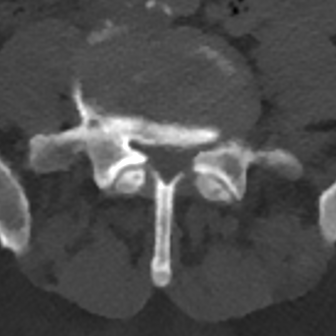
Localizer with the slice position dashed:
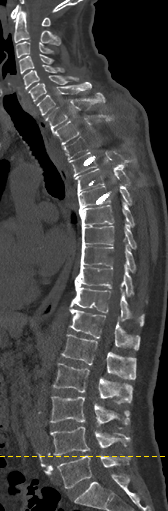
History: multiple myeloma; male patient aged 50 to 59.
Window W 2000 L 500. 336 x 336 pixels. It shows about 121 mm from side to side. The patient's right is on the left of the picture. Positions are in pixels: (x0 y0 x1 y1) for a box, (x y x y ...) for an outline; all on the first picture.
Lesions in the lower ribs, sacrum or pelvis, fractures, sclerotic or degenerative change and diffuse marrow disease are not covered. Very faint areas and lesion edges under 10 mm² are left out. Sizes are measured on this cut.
First image: axial CT slice, enlarged on the vertebra, 40 keV virtual monoenergetic image; low-dose, no contrast.
Levels in the slice: L4 and L5.
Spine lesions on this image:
No lytic lesion is recorded on this cut.